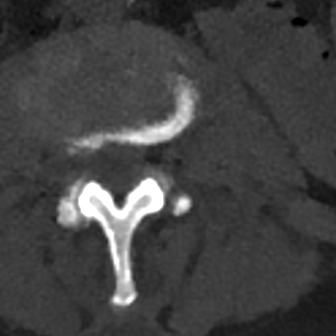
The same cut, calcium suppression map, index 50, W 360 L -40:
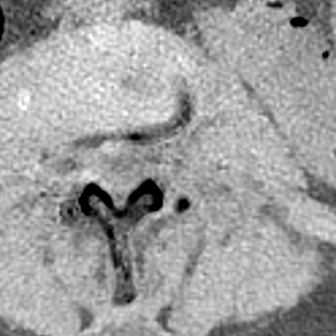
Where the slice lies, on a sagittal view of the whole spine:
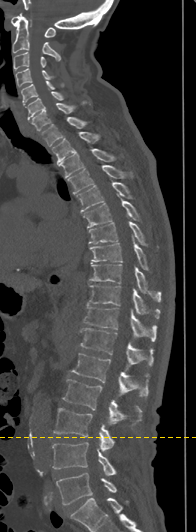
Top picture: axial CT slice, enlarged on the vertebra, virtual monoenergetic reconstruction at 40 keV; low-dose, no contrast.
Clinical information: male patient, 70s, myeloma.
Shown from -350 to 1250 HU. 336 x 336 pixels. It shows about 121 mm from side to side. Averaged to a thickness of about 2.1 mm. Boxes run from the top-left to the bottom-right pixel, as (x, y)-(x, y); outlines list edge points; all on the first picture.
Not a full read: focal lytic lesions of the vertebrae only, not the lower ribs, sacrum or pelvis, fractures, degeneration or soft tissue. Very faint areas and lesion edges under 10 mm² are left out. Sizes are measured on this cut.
The slice cuts parts of L3 and L4.
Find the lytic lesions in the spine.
No focal lytic lesion is marked on this image.